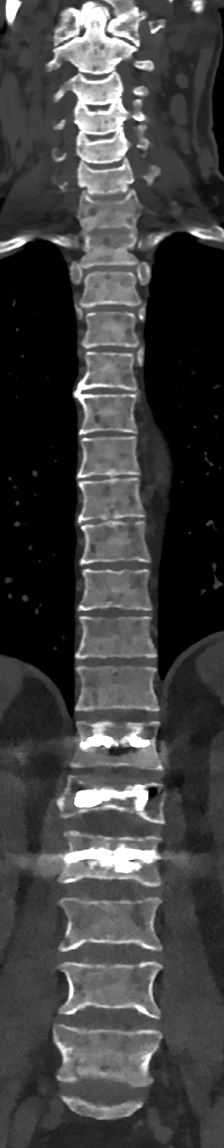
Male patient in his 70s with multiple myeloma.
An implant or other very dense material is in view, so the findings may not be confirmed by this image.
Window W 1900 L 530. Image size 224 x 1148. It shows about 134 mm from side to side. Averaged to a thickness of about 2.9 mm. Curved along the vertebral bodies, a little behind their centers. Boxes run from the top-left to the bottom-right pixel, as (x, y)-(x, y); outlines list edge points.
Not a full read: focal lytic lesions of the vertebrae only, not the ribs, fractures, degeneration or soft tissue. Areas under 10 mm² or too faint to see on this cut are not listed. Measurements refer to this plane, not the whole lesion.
Coronal CT reformat of the spine, 40 keV virtual monoenergetic image; unenhanced low-dose dual-energy scan.
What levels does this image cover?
Levels shown: C1 to L5.
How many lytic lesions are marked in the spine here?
Eleven lytic lesions.
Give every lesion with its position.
- 9 by 5 mm lytic lesion, at (86, 204)-(96, 215).
- 4 by 3 mm lytic lesion, at (104, 239)-(109, 244).
- 4 by 3 mm lytic lesion, at (126, 328)-(131, 334).
- 5 by 3 mm lytic lesion, at (94, 415)-(99, 422).
- 7 by 4 mm lytic lesion, at (85, 442)-(92, 452).
- 5 by 3 mm lytic lesion, at (104, 487)-(109, 494).
- 4 by 4 mm lytic lesion, at (115, 501)-(121, 507).
- 6 by 4 mm lytic lesion, at (128, 496)-(134, 505).
- 6 by 4 mm lytic lesion, at (89, 543)-(96, 552).
- 5 by 3 mm lytic lesion, at (135, 578)-(140, 585).
- 8 by 6 mm lytic lesion, in 2 parts (size of the first), (135, 918)-(145, 928) and (133, 905)-(139, 914).